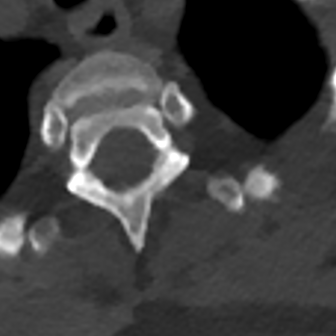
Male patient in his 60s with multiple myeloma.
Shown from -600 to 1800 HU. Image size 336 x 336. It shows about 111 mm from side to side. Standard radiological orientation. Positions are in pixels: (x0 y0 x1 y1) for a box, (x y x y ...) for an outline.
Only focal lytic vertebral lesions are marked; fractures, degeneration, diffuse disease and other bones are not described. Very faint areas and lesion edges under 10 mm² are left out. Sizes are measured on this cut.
Axial CT slice, enlarged on the vertebra, 40 keV virtual monoenergetic image; low-dose, no contrast.
Thoracic spine.
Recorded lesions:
No focal lytic lesion is marked on this image.